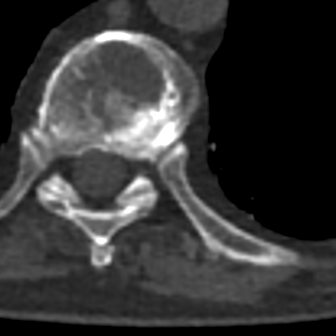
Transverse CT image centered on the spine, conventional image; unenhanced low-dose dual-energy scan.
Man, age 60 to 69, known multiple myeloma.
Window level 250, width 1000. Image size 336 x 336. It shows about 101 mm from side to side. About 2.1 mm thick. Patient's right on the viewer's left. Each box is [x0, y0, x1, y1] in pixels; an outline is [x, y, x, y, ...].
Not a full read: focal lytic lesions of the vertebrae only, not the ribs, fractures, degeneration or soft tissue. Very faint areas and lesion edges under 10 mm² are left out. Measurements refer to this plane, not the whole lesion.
The slice lies in the thoracic spine.
The vertebra's cross-section is at [33, 31, 195, 246].
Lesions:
28 by 20 mm lytic lesion, outline [106, 44, 125, 44, 142, 51, 159, 71, 162, 81, 159, 97, 151, 101, 110, 88, 103, 93, 92, 88, 84, 95, 81, 104, 84, 116, 80, 117, 75, 108, 72, 85, 85, 77, 82, 68, 89, 62, 101, 61, 101, 50].
Total: one lytic lesion.